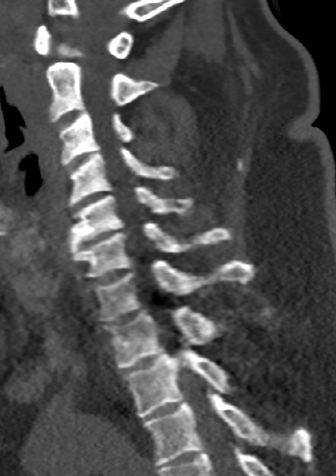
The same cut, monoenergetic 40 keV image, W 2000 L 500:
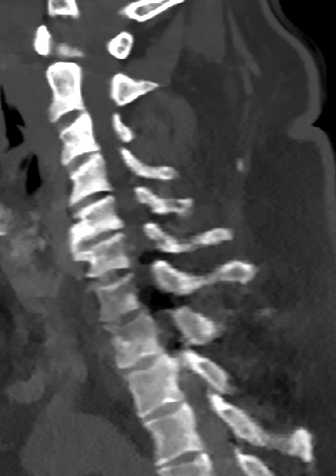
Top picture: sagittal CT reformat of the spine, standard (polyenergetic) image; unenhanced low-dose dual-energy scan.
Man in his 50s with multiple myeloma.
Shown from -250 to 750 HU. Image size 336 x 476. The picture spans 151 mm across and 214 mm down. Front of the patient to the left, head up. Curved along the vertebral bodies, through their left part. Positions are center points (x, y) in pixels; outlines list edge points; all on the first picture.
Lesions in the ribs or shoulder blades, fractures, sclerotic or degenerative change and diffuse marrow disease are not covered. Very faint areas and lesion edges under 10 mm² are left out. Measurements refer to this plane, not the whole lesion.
Vertebrae in view: C1 to T4.
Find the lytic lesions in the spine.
No lytic lesion was outlined on this cut.